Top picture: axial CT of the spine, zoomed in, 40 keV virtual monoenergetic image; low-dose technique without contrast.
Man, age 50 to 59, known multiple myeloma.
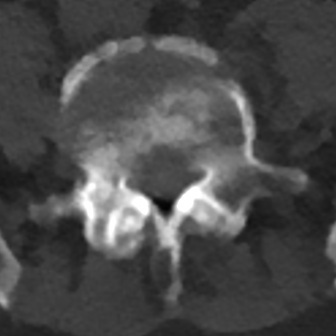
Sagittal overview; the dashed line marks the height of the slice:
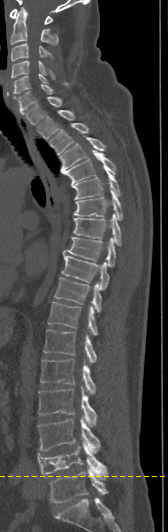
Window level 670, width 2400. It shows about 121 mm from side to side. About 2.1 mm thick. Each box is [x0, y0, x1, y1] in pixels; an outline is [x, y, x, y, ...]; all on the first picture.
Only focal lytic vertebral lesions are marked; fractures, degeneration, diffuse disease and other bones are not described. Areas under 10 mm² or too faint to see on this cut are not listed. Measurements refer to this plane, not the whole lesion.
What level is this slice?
Levels in the slice: L4 and L5.
The vertebra's cross-section is at [33, 83, 306, 291].
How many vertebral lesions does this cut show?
One lytic lesion.
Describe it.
10 mm lytic lesion, at [259, 175, 282, 190].